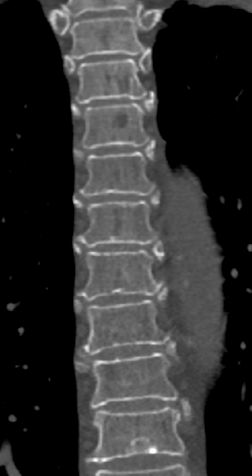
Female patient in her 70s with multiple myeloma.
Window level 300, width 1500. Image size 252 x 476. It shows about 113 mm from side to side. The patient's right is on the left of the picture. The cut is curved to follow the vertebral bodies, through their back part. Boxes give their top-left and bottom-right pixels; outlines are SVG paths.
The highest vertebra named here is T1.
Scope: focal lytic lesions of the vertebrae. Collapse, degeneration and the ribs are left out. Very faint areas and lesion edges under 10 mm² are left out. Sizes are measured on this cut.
Coronal CT reformat of the spine, standard (polyenergetic) image; low-dose technique without contrast.
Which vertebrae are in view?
The image shows T1 to T11.
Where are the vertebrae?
T1: x1=65 y1=0 x2=138 y2=15; T2: x1=71 y1=16 x2=142 y2=59; T3: x1=76 y1=59 x2=144 y2=102; T4: x1=81 y1=104 x2=147 y2=148; T5: x1=81 y1=152 x2=153 y2=196; T6: x1=79 y1=200 x2=155 y2=245; T7: x1=81 y1=249 x2=159 y2=299; T8: x1=83 y1=300 x2=167 y2=353; T9: x1=90 y1=353 x2=177 y2=407; T10: x1=88 y1=408 x2=185 y2=460; T11: x1=94 y1=465 x2=188 y2=475
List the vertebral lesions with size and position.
- 8 by 5 mm focal lytic lesion, at x1=118 y1=76 x2=128 y2=92.
- 7 by 6 mm focal lytic lesion, at x1=114 y1=114 x2=126 y2=127.
- 8 by 6 mm focal lytic lesion, at x1=102 y1=365 x2=115 y2=380.